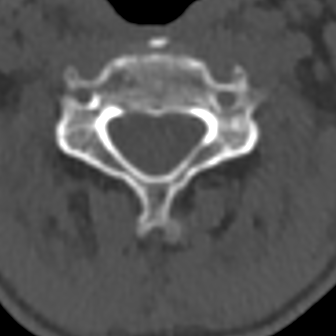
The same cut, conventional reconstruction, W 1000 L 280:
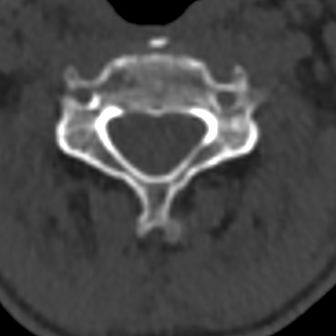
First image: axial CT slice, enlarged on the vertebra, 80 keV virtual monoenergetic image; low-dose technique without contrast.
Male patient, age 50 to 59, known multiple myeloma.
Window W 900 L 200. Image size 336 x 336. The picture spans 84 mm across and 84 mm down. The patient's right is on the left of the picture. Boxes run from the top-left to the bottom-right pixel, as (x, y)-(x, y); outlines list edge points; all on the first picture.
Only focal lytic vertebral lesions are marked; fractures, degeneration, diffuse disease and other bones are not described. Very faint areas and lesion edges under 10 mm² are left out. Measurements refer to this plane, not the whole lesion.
The slice lies in the cervical spine.
Vertebra: (56, 51)-(263, 240).
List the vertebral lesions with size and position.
9 mm lytic lesion, at (100, 70)-(136, 90).
Summary: one lytic lesion.